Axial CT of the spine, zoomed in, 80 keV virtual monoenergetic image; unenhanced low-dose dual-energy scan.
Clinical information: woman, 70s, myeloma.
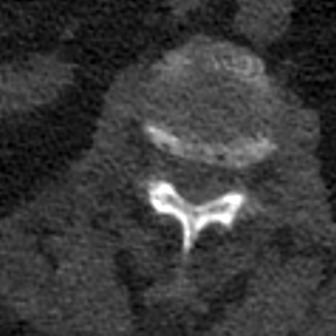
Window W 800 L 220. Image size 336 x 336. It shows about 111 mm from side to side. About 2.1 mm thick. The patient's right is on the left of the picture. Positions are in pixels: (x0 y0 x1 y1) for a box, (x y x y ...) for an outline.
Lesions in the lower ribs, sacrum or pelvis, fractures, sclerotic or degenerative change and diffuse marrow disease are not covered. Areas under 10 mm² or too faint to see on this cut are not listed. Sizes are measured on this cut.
Lumbar spine.
Spine lesions on this image:
No lytic lesion was outlined on this cut.